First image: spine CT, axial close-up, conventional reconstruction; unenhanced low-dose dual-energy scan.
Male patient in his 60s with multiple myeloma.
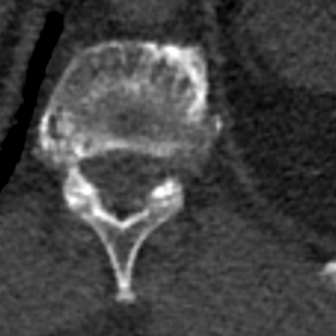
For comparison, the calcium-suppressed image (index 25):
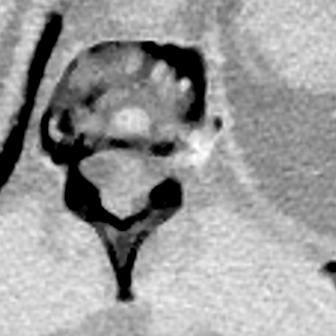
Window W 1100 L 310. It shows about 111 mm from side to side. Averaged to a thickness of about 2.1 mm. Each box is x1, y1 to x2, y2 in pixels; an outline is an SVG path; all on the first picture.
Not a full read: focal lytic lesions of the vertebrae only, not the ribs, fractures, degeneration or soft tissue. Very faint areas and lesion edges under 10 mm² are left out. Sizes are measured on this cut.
The slice lies in the thoracic spine.
Findings:
| Finding | Size | Location |
|---|---|---|
| lytic lesion | 7 mm | x1=48 y1=118 x2=59 y2=138 |
| lytic lesion | 7 mm | in 2 parts (size of the first), x1=122 y1=53 x2=136 y2=73 and x1=152 y1=62 x2=165 y2=80 |